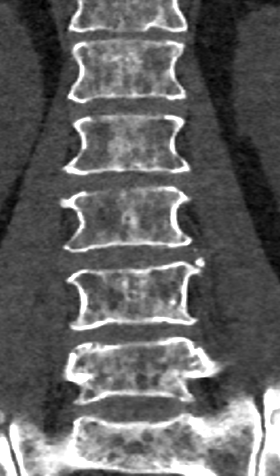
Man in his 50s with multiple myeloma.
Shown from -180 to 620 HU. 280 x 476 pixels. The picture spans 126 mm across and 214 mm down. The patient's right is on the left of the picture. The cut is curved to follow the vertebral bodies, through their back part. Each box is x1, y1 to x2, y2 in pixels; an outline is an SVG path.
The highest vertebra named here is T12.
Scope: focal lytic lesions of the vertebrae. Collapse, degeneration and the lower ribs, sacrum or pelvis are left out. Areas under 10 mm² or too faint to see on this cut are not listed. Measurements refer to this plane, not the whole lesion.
Spine CT, coronal reformat, standard (polyenergetic) image; unenhanced low-dose dual-energy scan.
The image shows T12 to L5.
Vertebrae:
T12: x1=69 y1=0 x2=186 y2=31
L1: x1=67 y1=39 x2=184 y2=101
L2: x1=63 y1=114 x2=189 y2=174
L3: x1=60 y1=187 x2=191 y2=251
L4: x1=67 y1=259 x2=203 y2=329
L5: x1=65 y1=336 x2=218 y2=404
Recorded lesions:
Partly shown focal lytic lesion, in 2 parts, x1=84 y1=0 x2=98 y2=11 and x1=80 y1=13 x2=87 y2=27. Focal lytic lesion, 11 by 9 mm, at x1=93 y1=68 x2=112 y2=89. Focal lytic lesion, 15 by 12 mm, outline M152 46L156 48L167 46L170 50L168 55L170 60L169 64L167 68L159 74H156L153 69L143 67V53Z. Focal lytic lesion, 6 by 4 mm, at x1=143 y1=82 x2=151 y2=92. Focal lytic lesion, 4 by 3 mm, at x1=166 y1=86 x2=172 y2=93. Focal lytic lesion, 24 by 13 mm, in 2 parts (size of the first), outline M97 121L108 124L107 155L102 166L82 169L77 165L82 153L88 148L86 126Z and outline M150 120H168L172 122V134L164 143L167 145V149L172 156L180 162L179 166H162L160 164V153L154 144L151 145L154 150L153 153L150 156L147 155L146 149L150 145L145 142V135L141 129L148 126Z. Focal lytic lesion, 21 by 15 mm, in 2 parts (size of the first), outline M148 192L163 193L153 196L163 197L169 207L170 221L162 225L164 231L163 235H156L154 233L159 229L156 226H152L150 230H146L142 227L141 215L135 210V208H141L145 203H153L155 201Z and outline M106 199H111L115 204V209L118 211L119 219L115 225V229L109 232L106 230H99L93 241L86 244L84 242L86 239L84 235L86 230V217L89 216L93 218L98 210L105 205L104 201Z. Focal lytic lesion, 22 by 13 mm, in 5 parts (size of the first), outline M84 273L95 275L100 279L99 284L101 286L112 288L123 295V298L117 302L116 308L111 309L106 303H88L93 297L101 298L103 296L97 292L90 294L86 288L82 287L80 276Z, outline M179 267H184V271L182 273V279L176 282L178 285L177 290L180 294V302L176 307V293L172 294L167 299H163L157 294L152 296L148 289L156 284V279L151 274L152 271L158 270L163 273L166 281H172L177 274L175 269Z, x1=128 y1=304 x2=147 y2=317, x1=128 y1=274 x2=138 y2=286 and x1=107 y1=273 x2=121 y2=280. Focal lytic lesion, 7 by 4 mm, at x1=94 y1=374 x2=106 y2=384. 25 by 18 mm focal lytic lesion, in 2 parts (size of the first), outline M155 347L163 351L157 358L159 363L168 362L172 358H178V363H171L166 369H158L154 368L148 361L146 363V376L150 381L154 375H159L157 383L149 385L146 388H139L136 379L137 372L124 365V363L130 365L137 359L134 356H129L125 351H131L137 356L140 348L151 349Z and x1=114 y1=380 x2=123 y2=388.
Total: ten focal lytic lesions.